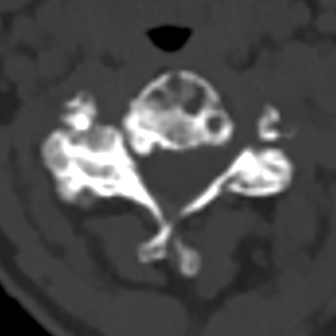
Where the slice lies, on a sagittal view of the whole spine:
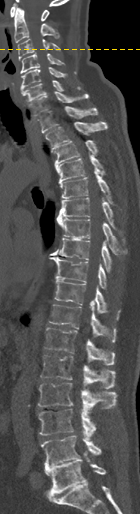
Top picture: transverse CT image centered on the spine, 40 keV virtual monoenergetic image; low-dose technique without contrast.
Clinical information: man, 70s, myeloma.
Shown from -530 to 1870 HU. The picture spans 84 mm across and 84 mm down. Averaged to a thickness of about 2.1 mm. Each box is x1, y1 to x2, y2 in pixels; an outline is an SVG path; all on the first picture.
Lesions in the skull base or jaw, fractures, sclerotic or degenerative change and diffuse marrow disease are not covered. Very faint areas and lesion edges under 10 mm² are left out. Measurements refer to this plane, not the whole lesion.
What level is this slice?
Levels in the slice: C3 and C4.
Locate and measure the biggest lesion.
Focal lytic lesion, 8 x 4 mm, at x1=185 y1=87 x2=204 y2=113.